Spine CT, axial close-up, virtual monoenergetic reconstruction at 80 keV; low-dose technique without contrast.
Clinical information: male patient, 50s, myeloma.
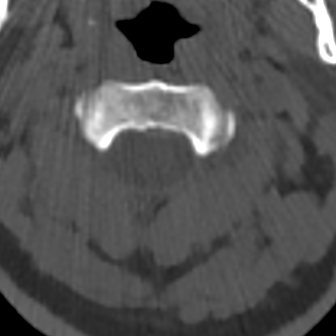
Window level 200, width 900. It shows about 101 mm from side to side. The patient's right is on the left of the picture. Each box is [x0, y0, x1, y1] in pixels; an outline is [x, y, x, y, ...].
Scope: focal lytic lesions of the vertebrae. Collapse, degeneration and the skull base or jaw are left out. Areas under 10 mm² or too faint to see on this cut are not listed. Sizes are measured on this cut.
The slice passes through C2.
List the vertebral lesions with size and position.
No lytic lesion is recorded on this cut.